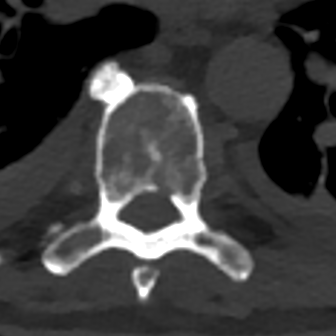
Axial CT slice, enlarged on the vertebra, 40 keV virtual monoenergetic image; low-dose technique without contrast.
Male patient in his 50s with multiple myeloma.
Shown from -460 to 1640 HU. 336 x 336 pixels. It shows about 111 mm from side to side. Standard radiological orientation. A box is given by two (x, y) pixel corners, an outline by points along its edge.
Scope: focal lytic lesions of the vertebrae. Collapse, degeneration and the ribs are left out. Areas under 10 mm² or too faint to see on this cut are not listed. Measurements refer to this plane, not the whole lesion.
Thoracic spine.
Levels in the slice: T7 and T8.
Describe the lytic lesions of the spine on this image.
Focal osteolytic lesion, 32 mm, outline (139, 91) (161, 97) (162, 104) (170, 110) (166, 125) (172, 123) (177, 129) (182, 120) (185, 122) (193, 135) (193, 153) (178, 162) (174, 155) (180, 147) (177, 142) (169, 151) (160, 150) (160, 142) (168, 138) (172, 128) (150, 131) (131, 123) (120, 130) (138, 135) (142, 150) (152, 162) (143, 174) (135, 174) (134, 159) (129, 151) (124, 151) (121, 167) (111, 169) (105, 176) (102, 151) (108, 141) (108, 121). Focal osteolytic lesion, 9 mm, at (154, 166)-(170, 191).
In all, two focal osteolytic lesions on this image. Largest: 32 mm.